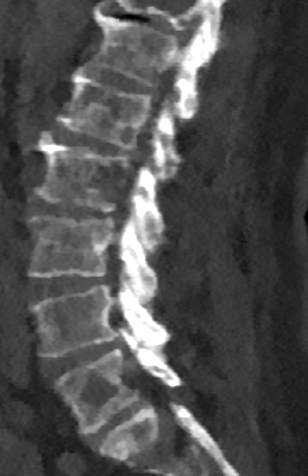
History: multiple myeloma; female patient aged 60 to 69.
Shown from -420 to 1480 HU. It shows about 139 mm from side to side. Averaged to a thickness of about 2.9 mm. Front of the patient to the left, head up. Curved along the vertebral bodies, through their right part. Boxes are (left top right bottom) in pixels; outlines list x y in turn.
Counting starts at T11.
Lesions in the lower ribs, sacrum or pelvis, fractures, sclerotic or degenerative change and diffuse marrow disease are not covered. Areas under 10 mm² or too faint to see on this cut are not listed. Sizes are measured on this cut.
Sagittal reconstruction of a spine CT, 40 keV virtual monoenergetic image; non-contrast, dual-layer spectral CT.
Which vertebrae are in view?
The image shows T11 to L5.
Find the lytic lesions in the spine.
- Osteolytic lesion, partly visible, at (135 0 181 15).
- Osteolytic lesion, 11 by 7 mm, at (141 33 164 49).
- Osteolytic lesion, 14 by 7 mm, seen as 4 separate areas, of which the first was measured, (74 87 101 105), (106 97 118 117), (122 128 131 140) and (100 118 110 127).
- Osteolytic lesion, 24 by 17 mm, seen as 2 separate areas, of which the first was measured, outline (113 162 118 163 121 172 114 183 114 194 111 200 105 199 101 195 100 190 96 187 88 187 86 192 80 193 77 188 72 185 72 183 77 183 82 189 85 186 85 183 91 179 91 176 98 165 110 167) and (56 160 68 177).
- Osteolytic lesion, 5 by 4 mm, at (44 245 53 254).
- Osteolytic lesion, 17 by 14 mm, at (80 372 116 408).